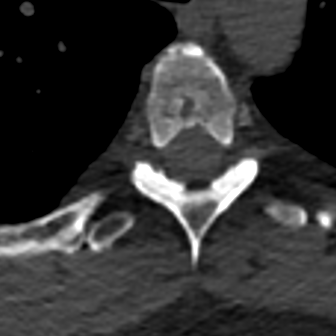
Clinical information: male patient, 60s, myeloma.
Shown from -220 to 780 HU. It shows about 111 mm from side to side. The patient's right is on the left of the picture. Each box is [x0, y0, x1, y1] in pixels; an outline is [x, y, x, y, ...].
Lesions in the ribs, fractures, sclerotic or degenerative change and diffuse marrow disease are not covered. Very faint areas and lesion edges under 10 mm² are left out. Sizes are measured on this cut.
Axial CT slice, enlarged on the vertebra, conventional reconstruction; low-dose technique without contrast.
The slice lies in the thoracic spine.
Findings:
- 7 mm osteolytic lesion, at [180, 96, 194, 116].